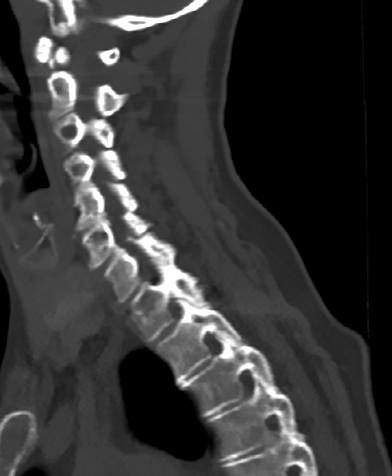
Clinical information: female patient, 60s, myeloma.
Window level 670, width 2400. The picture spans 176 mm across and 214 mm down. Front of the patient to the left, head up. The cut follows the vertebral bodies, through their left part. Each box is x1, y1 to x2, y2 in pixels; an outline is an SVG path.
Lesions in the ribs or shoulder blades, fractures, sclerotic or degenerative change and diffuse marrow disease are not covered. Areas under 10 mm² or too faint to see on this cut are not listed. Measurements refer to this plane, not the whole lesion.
Sagittal reconstruction of a spine CT, monoenergetic 40 keV image; unenhanced low-dose dual-energy scan.
The image shows C1 to T5.
Findings:
7 x 6 mm focal osteolytic lesion, at x1=61 y1=125 x2=75 y2=138. 7 x 4 mm focal osteolytic lesion, at x1=92 y1=231 x2=106 y2=240. 10 x 8 mm focal osteolytic lesion, at x1=137 y1=293 x2=153 y2=314.
Summary: three focal osteolytic lesions. Largest: 10 x 8 mm.